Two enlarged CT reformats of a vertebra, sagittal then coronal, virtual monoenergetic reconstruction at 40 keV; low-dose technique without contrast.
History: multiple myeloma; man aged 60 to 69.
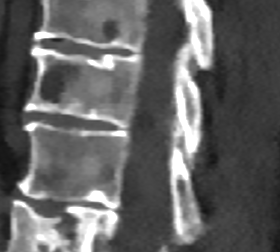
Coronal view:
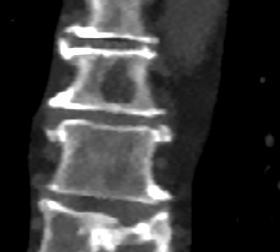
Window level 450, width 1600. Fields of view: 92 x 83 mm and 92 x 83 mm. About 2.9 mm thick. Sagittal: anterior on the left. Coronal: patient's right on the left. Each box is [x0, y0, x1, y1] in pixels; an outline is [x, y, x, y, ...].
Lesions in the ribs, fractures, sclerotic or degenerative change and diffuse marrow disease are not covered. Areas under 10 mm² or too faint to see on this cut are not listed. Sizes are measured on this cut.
Region: thoracic spine.
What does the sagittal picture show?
Focal osteolytic lesion, 7 x 4 mm, at [103, 20, 116, 39].
Focal osteolytic lesion, 15 x 10 mm, at [40, 63, 78, 102].
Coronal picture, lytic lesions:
- Focal osteolytic lesion, 15 x 11 mm, at [100, 58, 135, 102].
- Focal osteolytic lesion, partly visible, at [116, 245, 146, 251].
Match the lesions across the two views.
Sagittal [40, 63, 78, 102] matches coronal [100, 58, 135, 102].